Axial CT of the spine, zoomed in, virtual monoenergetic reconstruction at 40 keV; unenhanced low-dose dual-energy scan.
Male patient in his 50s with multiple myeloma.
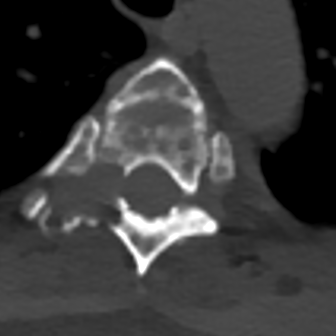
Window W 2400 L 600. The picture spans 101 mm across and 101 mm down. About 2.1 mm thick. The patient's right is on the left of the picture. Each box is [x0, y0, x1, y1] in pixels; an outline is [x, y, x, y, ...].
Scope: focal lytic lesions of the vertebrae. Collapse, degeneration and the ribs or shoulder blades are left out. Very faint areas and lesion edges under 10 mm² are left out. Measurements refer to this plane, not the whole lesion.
Thoracic spine.
The slice cuts parts of T3 and T4.
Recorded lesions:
- Focal lytic lesion, 13 mm, outline [158, 71, 166, 71, 176, 79, 166, 86, 154, 86, 141, 92, 134, 91, 134, 85, 138, 81].
- Focal lytic lesion, 8 mm, at [124, 138, 148, 149].